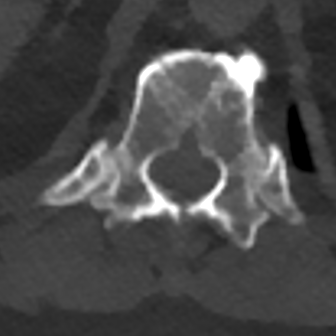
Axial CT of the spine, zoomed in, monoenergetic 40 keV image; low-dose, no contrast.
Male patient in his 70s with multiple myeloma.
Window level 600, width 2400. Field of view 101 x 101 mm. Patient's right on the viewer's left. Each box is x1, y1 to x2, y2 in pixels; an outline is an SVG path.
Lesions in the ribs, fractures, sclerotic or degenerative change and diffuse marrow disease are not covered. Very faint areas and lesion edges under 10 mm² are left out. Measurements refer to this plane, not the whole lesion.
Region: thoracic spine.
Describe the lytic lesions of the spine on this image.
No lytic lesion is recorded on this cut.